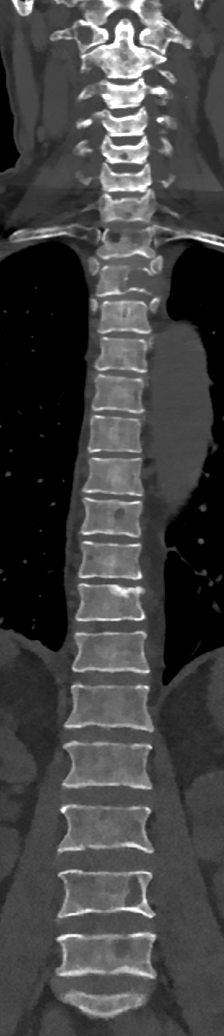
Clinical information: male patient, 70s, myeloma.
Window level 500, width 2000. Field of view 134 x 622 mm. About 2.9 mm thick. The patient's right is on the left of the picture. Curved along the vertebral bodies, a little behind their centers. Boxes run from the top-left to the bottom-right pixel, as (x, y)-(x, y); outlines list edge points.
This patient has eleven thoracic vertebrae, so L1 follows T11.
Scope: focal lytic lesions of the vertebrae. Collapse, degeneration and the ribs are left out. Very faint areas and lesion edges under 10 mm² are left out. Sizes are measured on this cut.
Spine CT, coronal reformat, monoenergetic 40 keV image; unenhanced low-dose dual-energy scan.
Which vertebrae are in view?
The image shows C1 to L5.
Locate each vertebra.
C1: (50, 18)-(190, 53)
C2: (81, 18)-(174, 82)
C3: (77, 78)-(170, 107)
C4: (77, 107)-(175, 135)
C5: (74, 135)-(172, 164)
C6: (77, 163)-(174, 192)
C7: (84, 189)-(177, 221)
T1: (97, 227)-(155, 259)
T2: (97, 266)-(150, 296)
T3: (98, 301)-(151, 333)
T4: (95, 337)-(146, 372)
T5: (92, 375)-(143, 413)
T6: (87, 416)-(140, 452)
T7: (82, 458)-(142, 495)
T8: (81, 498)-(142, 536)
T9: (78, 542)-(140, 578)
T10: (76, 584)-(143, 620)
T11: (73, 632)-(148, 672)
L1: (66, 685)-(152, 730)
L2: (63, 742)-(151, 788)
L3: (58, 805)-(153, 852)
L4: (58, 870)-(154, 917)
L5: (55, 933)-(156, 977)
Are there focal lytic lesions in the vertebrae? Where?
Lytic lesion, 1.3 x 0.9 cm, at (76, 26)-(91, 43).
Lytic lesion, 0.5 x 0.3 cm, at (120, 153)-(127, 158).
Lytic lesion, 0.8 x 0.6 cm, at (109, 232)-(120, 241).
Lytic lesion, 0.6 x 0.4 cm, at (131, 233)-(139, 239).
Lytic lesion, 1.9 x 1.2 cm, outline (133, 270) (143, 271) (146, 273) (148, 277) (146, 283) (148, 287) (146, 288) (133, 286) (121, 290) (120, 286) (125, 288) (126, 287) (128, 274).
Lytic lesion, 0.5 x 0.3 cm, at (133, 392)-(137, 400).
Lytic lesion, 0.7 x 0.5 cm, at (114, 509)-(124, 517).
Lytic lesion, 1.9 x 1.0 cm, outline (133, 876) (137, 878) (137, 882) (140, 886) (141, 900) (139, 903) (134, 903) (128, 906) (125, 903) (126, 896) (131, 893) (128, 880) (130, 880).
Lytic lesion, 1.1 x 0.8 cm, at (115, 939)-(128, 956).